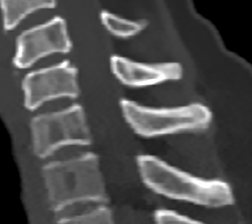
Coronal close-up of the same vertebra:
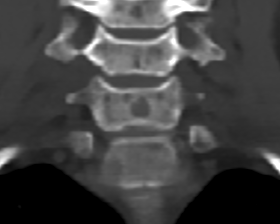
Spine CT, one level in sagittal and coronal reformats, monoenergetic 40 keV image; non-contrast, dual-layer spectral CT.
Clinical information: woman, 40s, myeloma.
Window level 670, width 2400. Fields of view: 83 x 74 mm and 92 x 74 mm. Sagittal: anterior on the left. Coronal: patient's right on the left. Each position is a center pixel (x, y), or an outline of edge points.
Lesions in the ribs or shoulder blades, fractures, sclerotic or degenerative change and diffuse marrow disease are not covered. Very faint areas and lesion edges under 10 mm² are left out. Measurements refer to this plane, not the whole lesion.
The pictures show the cervical and thoracic spine.
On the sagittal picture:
| Label | Size on this cut | Position |
|---|---|---|
| focal osteolytic lesion | 7 mm | center (55, 130) |
| focal osteolytic lesion | 6 mm | center (77, 133) |
| focal osteolytic lesion | 6 mm | center (68, 181) |
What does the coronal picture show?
| Label | Size on this cut | Position |
|---|---|---|
| focal osteolytic lesion | 4 mm | center (136, 12) |
| focal osteolytic lesion | 7 mm | center (139, 106) |
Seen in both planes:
The lesion at center (55, 130) (sagittal) is the one at center (139, 106) (coronal): 4 mm front to back, 6 mm side to side, 6 mm tall.